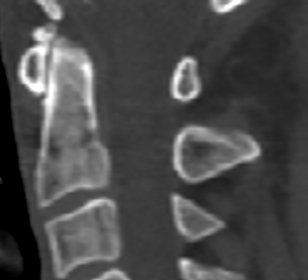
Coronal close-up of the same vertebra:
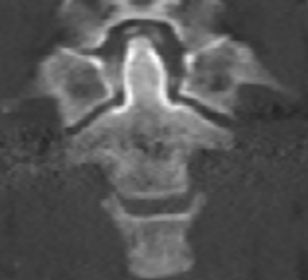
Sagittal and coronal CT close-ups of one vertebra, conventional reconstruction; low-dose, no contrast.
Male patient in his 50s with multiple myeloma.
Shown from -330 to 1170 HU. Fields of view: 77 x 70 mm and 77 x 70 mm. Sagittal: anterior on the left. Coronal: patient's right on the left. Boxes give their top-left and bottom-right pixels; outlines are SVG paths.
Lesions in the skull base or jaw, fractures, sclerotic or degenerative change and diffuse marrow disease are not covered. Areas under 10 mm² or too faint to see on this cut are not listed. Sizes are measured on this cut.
The pictures show the cervical spine.
The pictures are centered on C2. Neighbors in view: C1, C3 and C4.
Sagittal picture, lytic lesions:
- Lytic lesion, 5 x 3 mm, at x1=49 y1=140 x2=60 y2=159.
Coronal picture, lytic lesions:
Lytic lesion, 10 x 5 mm, at x1=135 y1=142 x2=170 y2=162.
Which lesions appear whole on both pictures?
Sagittal x1=49 y1=140 x2=60 y2=159 matches coronal x1=135 y1=142 x2=170 y2=162; AP 3 mm, transverse 9 mm, craniocaudal 5 mm.